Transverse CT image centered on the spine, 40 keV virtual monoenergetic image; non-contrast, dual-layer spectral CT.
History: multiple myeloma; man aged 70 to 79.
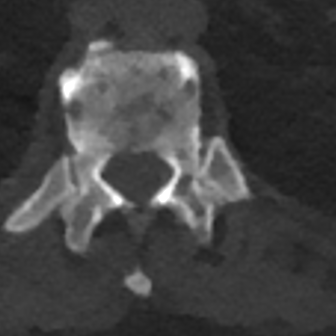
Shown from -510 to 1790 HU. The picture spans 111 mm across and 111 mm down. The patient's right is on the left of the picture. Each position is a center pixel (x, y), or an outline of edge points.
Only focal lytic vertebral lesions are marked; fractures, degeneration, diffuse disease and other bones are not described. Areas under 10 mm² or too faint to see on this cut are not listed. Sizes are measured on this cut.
Thoracic spine.
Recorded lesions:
| Label | Size on this cut | Position |
|---|---|---|
| osteolytic lesion | 0.6 x 0.4 cm | center (73, 109) |